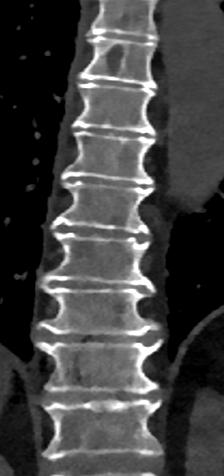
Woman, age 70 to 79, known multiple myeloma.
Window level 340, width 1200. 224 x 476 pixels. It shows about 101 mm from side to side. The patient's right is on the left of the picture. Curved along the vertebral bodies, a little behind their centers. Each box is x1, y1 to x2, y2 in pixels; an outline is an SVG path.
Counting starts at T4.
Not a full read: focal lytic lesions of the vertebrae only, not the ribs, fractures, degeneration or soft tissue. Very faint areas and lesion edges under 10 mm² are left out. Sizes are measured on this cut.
Coronal CT reformat of the spine, virtual monoenergetic reconstruction at 40 keV; unenhanced low-dose dual-energy scan.
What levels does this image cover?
The image shows T4 to T12.
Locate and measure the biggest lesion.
14 mm focal lytic lesion, at x1=106 y1=45 x2=122 y2=75.
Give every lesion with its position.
- 10 mm focal lytic lesion, at x1=121 y1=14 x2=141 y2=26.
- 14 mm focal lytic lesion, at x1=106 y1=45 x2=122 y2=75.
- 11 mm focal lytic lesion, at x1=72 y1=243 x2=93 y2=260.
- 6 mm focal lytic lesion, at x1=74 y1=369 x2=81 y2=380.